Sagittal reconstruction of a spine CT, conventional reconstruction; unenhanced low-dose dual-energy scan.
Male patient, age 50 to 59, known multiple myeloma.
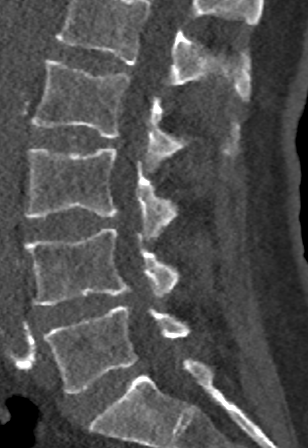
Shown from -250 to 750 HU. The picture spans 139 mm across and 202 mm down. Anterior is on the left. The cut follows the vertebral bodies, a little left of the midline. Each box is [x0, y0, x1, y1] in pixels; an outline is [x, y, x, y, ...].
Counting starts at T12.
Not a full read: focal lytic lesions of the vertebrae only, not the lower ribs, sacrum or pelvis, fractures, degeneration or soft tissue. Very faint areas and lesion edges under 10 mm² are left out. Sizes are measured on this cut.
Vertebrae in view: T12 to L5.
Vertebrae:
T12: [191, 0, 263, 24]; L1: [56, 0, 251, 101]; L2: [32, 60, 239, 165]; L3: [26, 149, 176, 237]; L4: [25, 229, 178, 304]; L5: [44, 307, 188, 392]
Lesions:
9 x 7 mm focal osteolytic lesion, at [44, 104, 59, 120].
Total: one focal osteolytic lesion.